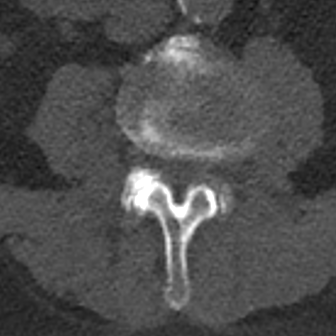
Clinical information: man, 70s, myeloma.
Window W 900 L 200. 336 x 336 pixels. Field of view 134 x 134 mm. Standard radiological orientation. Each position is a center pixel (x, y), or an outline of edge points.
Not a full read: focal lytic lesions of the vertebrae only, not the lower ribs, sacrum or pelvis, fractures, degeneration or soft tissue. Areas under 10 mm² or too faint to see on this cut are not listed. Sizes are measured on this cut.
Axial CT of the spine, zoomed in, 80 keV virtual monoenergetic image; low-dose technique without contrast.
Region: lumbar spine.
Spine lesions on this image:
Focal osteolytic lesion, 1.5 x 1.0 cm, at center (158, 80).
Total: one focal osteolytic lesion.